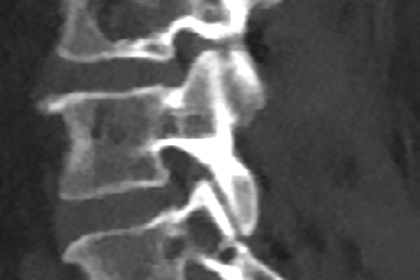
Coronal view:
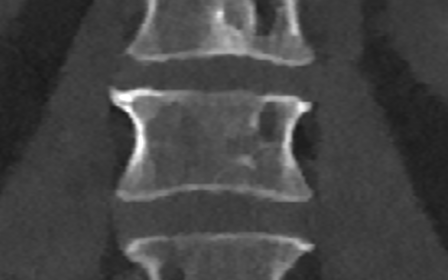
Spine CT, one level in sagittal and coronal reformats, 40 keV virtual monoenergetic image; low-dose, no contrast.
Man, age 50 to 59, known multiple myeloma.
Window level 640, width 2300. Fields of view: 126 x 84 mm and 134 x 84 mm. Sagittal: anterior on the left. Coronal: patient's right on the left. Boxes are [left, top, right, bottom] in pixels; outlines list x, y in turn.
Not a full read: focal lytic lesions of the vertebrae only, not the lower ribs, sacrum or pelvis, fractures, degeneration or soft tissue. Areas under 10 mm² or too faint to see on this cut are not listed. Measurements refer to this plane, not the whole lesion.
The pictures show the lumbar spine.
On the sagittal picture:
- Partly shown osteolytic lesion, outline [88, 0, 133, 0, 142, 7, 159, 5, 147, 0, 188, 0, 182, 6, 184, 11, 171, 18, 166, 27, 132, 41, 126, 38, 110, 41, 97, 20, 88, 13].
- 12 x 5 mm osteolytic lesion, in 2 parts (size of the first), outline [99, 100, 112, 101, 114, 105, 113, 110, 103, 119, 100, 136, 95, 138, 91, 131, 94, 127, 94, 110] and [108, 127, 126, 144].
- 17 x 12 mm osteolytic lesion, in 2 parts (size of the first), outline [194, 215, 205, 218, 217, 230, 220, 238, 217, 247, 206, 252, 188, 242, 178, 256, 167, 258, 166, 253, 170, 244, 189, 236, 189, 218] and [218, 249, 233, 260].
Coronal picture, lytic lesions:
- Partly shown osteolytic lesion, in 2 parts, [256, 0, 284, 35] and [224, 12, 245, 25].
- 12 x 6 mm osteolytic lesion, at [259, 102, 280, 141].
- Partly shown osteolytic lesion, at [159, 249, 192, 279].